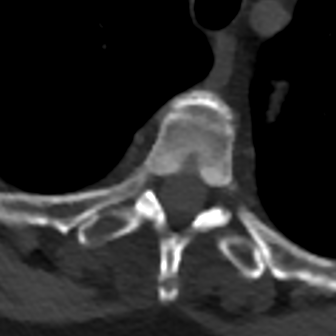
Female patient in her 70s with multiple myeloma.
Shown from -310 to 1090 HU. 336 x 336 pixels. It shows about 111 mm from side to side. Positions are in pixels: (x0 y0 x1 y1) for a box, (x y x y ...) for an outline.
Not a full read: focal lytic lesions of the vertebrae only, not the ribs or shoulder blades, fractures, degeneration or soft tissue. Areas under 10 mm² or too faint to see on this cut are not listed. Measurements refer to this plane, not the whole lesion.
Axial CT slice, enlarged on the vertebra, monoenergetic 40 keV image; low-dose technique without contrast.
The slice lies in the thoracic spine.
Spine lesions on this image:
No focal lytic lesion is marked on this image.